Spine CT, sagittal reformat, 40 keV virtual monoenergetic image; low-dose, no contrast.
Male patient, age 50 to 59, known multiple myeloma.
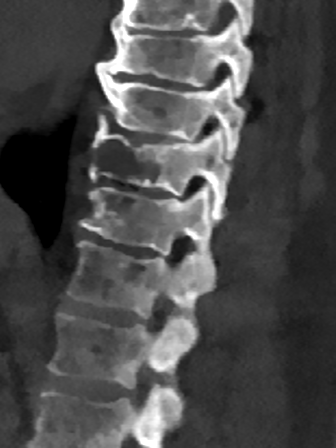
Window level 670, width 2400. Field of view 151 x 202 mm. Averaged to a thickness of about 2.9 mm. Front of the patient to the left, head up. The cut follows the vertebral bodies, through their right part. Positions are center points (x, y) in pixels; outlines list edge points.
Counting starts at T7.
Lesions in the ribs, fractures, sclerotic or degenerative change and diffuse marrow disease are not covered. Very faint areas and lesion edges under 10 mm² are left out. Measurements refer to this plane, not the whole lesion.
Levels shown: T7 to L2.
Recorded lesions:
Partly shown osteolytic lesion, at center (187, 2). Osteolytic lesion, 6 x 5 mm, at center (160, 112). 30 x 16 mm osteolytic lesion, outline (107, 140) (119, 140) (139, 162) (150, 162) (157, 166) (159, 174) (155, 180) (152, 182) (148, 177) (138, 176) (123, 178) (110, 171) (100, 170) (97, 165) (98, 150). 8 x 4 mm osteolytic lesion, at center (125, 202). Osteolytic lesion, 22 x 14 mm, outline (94, 253) (98, 253) (101, 258) (98, 264) (101, 269) (101, 276) (108, 278) (113, 286) (109, 289) (109, 298) (102, 297) (104, 289) (102, 285) (98, 285) (96, 288) (88, 290) (78, 282) (84, 273) (84, 266) (89, 266) (93, 263). 10 x 7 mm osteolytic lesion, at center (134, 272). 5 x 4 mm osteolytic lesion, at center (96, 349).
Total: seven osteolytic lesions.